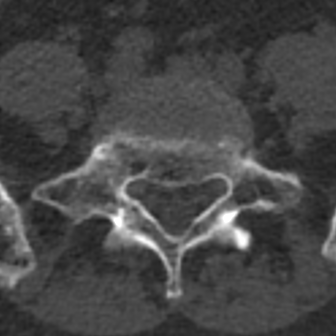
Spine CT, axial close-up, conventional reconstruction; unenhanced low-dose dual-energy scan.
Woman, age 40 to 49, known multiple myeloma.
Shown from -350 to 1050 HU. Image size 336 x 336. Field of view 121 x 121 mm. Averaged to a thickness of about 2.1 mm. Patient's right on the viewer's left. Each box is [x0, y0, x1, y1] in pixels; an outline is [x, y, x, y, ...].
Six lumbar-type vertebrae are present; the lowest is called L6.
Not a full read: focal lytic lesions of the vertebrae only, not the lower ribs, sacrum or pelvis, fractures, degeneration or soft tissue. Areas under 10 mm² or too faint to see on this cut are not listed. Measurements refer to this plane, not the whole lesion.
The slice lies in the lumbar spine.
The slice passes through L6.
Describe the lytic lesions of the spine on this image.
Lytic lesion, 6 x 4 mm, at [50, 189, 66, 202]. Lytic lesion, 5 x 3 mm, at [162, 170, 174, 177].
Summary: two lytic lesions.